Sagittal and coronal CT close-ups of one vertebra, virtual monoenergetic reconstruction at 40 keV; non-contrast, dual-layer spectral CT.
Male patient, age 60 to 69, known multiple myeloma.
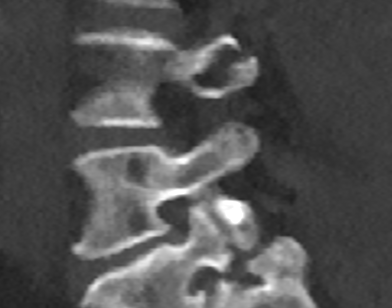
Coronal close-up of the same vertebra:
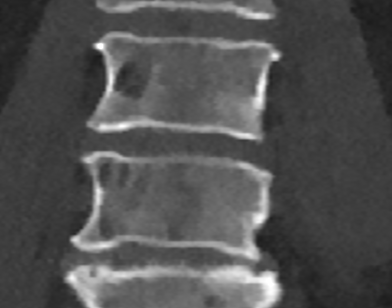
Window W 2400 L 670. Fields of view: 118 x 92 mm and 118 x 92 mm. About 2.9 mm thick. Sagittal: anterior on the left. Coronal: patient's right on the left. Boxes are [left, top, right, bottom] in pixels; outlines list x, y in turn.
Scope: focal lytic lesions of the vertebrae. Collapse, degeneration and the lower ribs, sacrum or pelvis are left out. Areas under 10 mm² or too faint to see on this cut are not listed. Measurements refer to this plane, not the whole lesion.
Lumbar spine.
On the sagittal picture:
Focal osteolytic lesion, 16 by 8 mm, outline [224, 50, 234, 50, 241, 54, 239, 59, 227, 64, 224, 70, 227, 80, 217, 87, 199, 83, 196, 75, 216, 64, 218, 54]. Focal osteolytic lesion, 8 by 5 mm, outline [133, 158, 138, 159, 146, 167, 141, 181, 134, 179, 127, 168, 127, 162]. 6 by 6 mm focal osteolytic lesion, outline [137, 212, 145, 215, 146, 226, 145, 229, 131, 231, 127, 220].
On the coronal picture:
10 by 7 mm focal osteolytic lesion, outline [131, 63, 141, 77, 137, 97, 117, 84, 119, 73]. Focal osteolytic lesion, 7 by 4 mm, at [97, 163, 111, 185]. Focal osteolytic lesion, 8 by 4 mm, at [100, 213, 114, 238]. 6 by 3 mm focal osteolytic lesion, at [118, 163, 128, 180].
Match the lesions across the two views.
The lesion at [196, 50, 241, 87] (sagittal) is the one at [117, 63, 141, 97] (coronal): 14 mm front to back, 7 mm side to side, 11 mm tall.
Sagittal [127, 158, 146, 181] matches coronal [97, 163, 111, 185]; AP 6 mm, transverse 4 mm, craniocaudal 7 mm.
The lesion at [127, 212, 146, 231] (sagittal) is the one at [100, 213, 114, 238] (coronal): 6 mm front to back, 4 mm side to side, 8 mm tall.